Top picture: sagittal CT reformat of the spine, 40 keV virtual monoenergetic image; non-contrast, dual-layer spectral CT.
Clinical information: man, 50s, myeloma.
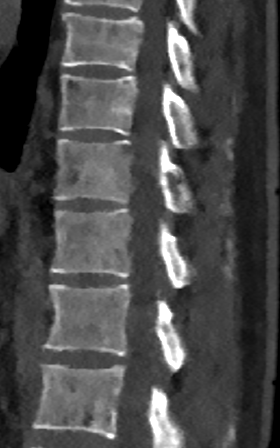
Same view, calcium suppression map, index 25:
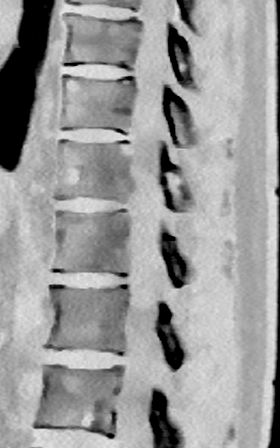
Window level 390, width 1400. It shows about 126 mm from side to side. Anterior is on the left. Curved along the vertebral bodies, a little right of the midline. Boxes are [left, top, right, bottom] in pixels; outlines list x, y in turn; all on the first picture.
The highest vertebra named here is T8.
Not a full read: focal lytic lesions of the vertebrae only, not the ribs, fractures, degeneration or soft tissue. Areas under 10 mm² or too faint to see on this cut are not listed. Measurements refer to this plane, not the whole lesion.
Vertebrae in view: T8 to L2.
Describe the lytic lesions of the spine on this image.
| Label | Size on this cut | Position |
|---|---|---|
| focal lytic lesion | 9 x 5 mm | [106, 25, 117, 43] |
| focal lytic lesion | 6 x 5 mm | [66, 80, 78, 91] |
| focal lytic lesion | 15 x 7 mm | [65, 151, 81, 184] |